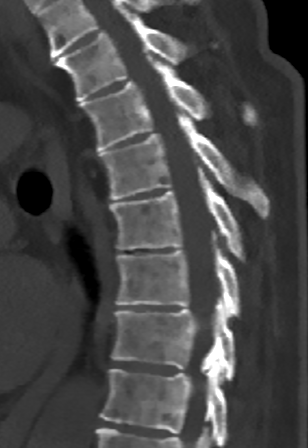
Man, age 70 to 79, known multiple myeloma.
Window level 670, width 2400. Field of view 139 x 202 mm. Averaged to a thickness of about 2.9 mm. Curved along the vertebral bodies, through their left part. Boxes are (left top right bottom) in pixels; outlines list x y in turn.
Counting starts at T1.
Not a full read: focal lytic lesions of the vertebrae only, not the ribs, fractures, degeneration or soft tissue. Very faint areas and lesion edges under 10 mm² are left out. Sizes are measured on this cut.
Spine CT, sagittal reformat, 40 keV virtual monoenergetic image; low-dose technique without contrast.
Vertebrae in view: T1 to T10.
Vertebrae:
T1: (24 0 43 11)
T2: (38 0 153 57)
T3: (56 16 183 100)
T4: (81 62 256 150)
T5: (100 115 269 217)
T6: (109 169 243 259)
T7: (116 237 239 316)
T8: (111 300 234 379)
T9: (101 354 225 445)
T10: (96 429 210 447)
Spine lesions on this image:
[{"label": "focal osteolytic lesion", "size": "6 x 5 mm", "location": "(55 34 65 47)"},
{"label": "focal osteolytic lesion", "size": "5 x 3 mm", "location": "(142 205 149 213)"}]